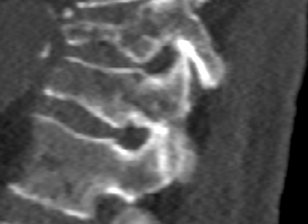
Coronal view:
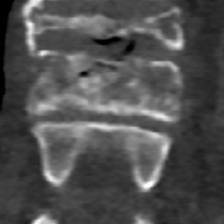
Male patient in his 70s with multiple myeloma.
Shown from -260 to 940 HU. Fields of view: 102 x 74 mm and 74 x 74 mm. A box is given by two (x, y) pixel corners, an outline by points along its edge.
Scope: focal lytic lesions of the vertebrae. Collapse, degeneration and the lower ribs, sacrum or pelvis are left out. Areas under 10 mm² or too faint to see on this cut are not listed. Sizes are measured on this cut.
Spine CT, one level in sagittal and coronal reformats, conventional image; non-contrast, dual-layer spectral CT.
Region: thoracic and lumbar spine.
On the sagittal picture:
Focal lytic lesion, 6 x 5 mm, seen as 3 separate areas, of which the first was measured, (142, 19)-(156, 35), (69, 30)-(97, 36) and (125, 33)-(138, 43). Focal lytic lesion, 23 x 10 mm, outline (65, 62) (74, 62) (83, 69) (120, 79) (122, 86) (108, 96) (101, 92) (72, 94) (56, 88) (54, 72). Focal lytic lesion, 10 x 6 mm, outline (45, 154) (54, 155) (64, 161) (64, 166) (52, 171) (44, 166) (36, 166).
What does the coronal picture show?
Focal lytic lesion, 8 x 6 mm, at (159, 16)-(179, 36). Focal lytic lesion, 5 x 3 mm, at (55, 74)-(66, 86). Focal lytic lesion, 12 x 9 mm, outline (145, 67) (170, 70) (170, 89) (164, 93) (163, 98) (154, 95) (144, 81).
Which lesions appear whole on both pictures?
The lesion at (54, 62)-(122, 96) (sagittal) is the one at (143, 67)-(170, 98) (coronal): 23 mm front to back, 9 mm side to side, 11 mm tall.